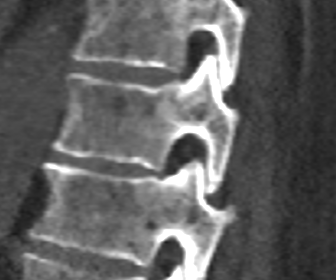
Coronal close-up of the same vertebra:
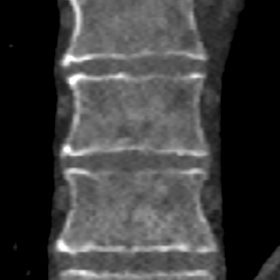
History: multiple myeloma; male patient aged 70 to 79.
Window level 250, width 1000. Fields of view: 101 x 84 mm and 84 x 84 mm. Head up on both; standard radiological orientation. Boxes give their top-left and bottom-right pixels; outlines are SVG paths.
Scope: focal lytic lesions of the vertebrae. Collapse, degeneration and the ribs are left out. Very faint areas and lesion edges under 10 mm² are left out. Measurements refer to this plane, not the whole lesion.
Spine CT, one level in sagittal and coronal reformats, conventional reconstruction; low-dose, no contrast.
Region: thoracic spine.
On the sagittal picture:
5 x 4 mm osteolytic lesion, at x1=112 y1=97 x2=126 y2=114.
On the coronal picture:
- 6 x 5 mm osteolytic lesion, at x1=174 y1=90 x2=189 y2=107.
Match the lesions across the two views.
Sagittal x1=112 y1=97 x2=126 y2=114 matches coronal x1=174 y1=90 x2=189 y2=107; AP 4 mm, transverse 5 mm, craniocaudal 5 mm.